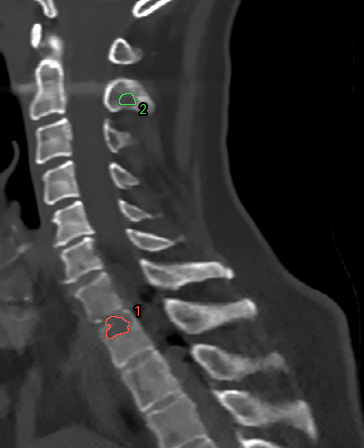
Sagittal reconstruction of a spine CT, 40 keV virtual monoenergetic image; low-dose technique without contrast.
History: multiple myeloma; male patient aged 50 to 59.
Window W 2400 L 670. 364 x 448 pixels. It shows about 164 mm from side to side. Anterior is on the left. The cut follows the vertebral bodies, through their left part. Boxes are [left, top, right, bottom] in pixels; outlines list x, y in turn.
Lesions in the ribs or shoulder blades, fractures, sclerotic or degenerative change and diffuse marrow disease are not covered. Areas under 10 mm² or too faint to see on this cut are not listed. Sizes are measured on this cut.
Vertebrae in view: C1 to T4.
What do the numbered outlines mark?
1. Focal lytic lesion, 1.1 x 0.9 cm, outline [111, 317, 121, 318, 127, 322, 127, 330, 108, 337, 107, 331, 111, 325, 106, 322].
2. 0.7 x 0.4 cm focal lytic lesion, at [120, 94, 134, 103].